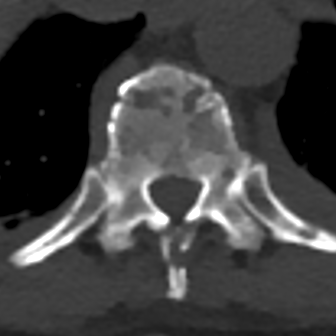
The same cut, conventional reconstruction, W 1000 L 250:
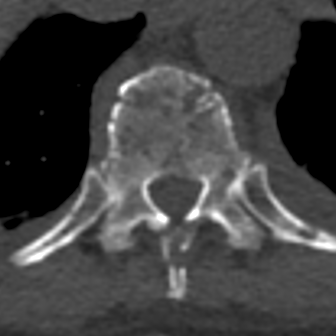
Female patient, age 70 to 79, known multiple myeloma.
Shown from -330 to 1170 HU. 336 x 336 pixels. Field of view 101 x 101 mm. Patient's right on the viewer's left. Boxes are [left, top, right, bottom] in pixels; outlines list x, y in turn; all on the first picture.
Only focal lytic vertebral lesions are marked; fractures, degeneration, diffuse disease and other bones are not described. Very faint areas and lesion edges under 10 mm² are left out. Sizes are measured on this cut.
First image: spine CT, axial close-up, monoenergetic 40 keV image; low-dose technique without contrast.
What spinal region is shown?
Thoracic spine.
Vertebra: [98, 67, 260, 251].
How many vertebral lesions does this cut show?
Three lytic lesions.
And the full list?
Lytic lesion, 8 x 6 mm, at [134, 90, 156, 108].
Lytic lesion, 9 x 5 mm, at [183, 87, 203, 111].
Lytic lesion, 4 x 3 mm, at [222, 168, 234, 180].